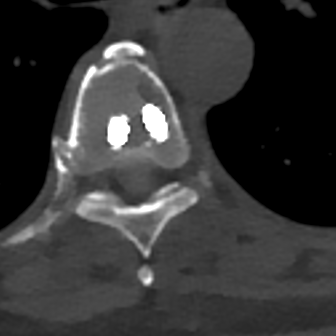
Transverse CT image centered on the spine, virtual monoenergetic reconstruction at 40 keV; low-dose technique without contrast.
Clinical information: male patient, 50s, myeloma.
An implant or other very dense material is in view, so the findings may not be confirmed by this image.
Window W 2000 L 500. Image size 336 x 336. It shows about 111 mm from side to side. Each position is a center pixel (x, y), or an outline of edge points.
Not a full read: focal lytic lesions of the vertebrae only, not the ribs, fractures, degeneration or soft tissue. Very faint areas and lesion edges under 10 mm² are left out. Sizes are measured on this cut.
The slice lies in the thoracic spine.
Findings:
No lytic lesion is recorded on this cut.